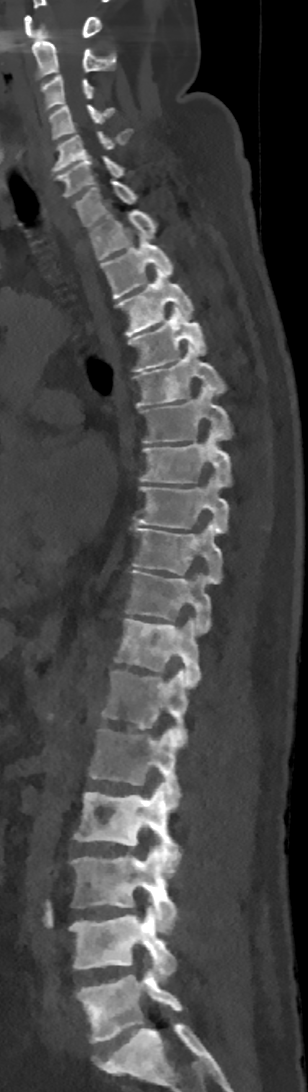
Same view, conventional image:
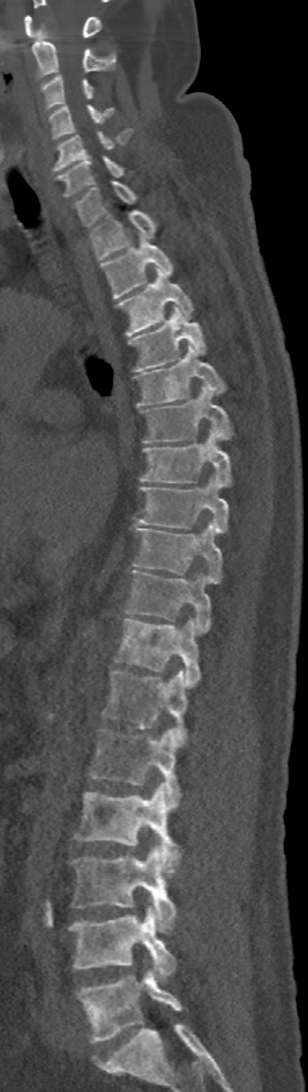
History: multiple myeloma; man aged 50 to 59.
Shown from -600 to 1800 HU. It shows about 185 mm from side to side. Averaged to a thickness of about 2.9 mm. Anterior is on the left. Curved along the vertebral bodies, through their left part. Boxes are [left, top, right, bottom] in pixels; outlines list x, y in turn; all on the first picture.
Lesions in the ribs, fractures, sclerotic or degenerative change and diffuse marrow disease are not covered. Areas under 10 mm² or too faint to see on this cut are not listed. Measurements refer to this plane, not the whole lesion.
First image: sagittal reconstruction of a spine CT, 40 keV virtual monoenergetic image; low-dose technique without contrast.
Vertebrae in view: C1 to L5.
Vertebrae:
C1: [24, 16, 101, 37]
C2: [32, 41, 116, 77]
C3: [42, 75, 93, 109]
C4: [48, 105, 114, 138]
C5: [53, 129, 132, 172]
C6: [56, 157, 124, 196]
C7: [74, 181, 135, 226]
T1: [89, 210, 156, 259]
T2: [100, 237, 173, 299]
T3: [117, 269, 192, 335]
T4: [128, 308, 206, 371]
T5: [135, 345, 226, 405]
T6: [142, 387, 231, 442]
T7: [140, 430, 231, 487]
T8: [139, 478, 228, 532]
T9: [133, 523, 221, 583]
T10: [126, 570, 210, 633]
T11: [113, 619, 200, 686]
T12: [102, 670, 187, 745]
L1: [89, 729, 181, 809]
L2: [74, 783, 179, 874]
L3: [70, 847, 176, 932]
L4: [69, 906, 176, 980]
L5: [78, 971, 181, 1042]
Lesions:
- Focal lytic lesion, 9 mm, at [97, 220, 111, 229].
- Focal lytic lesion, 9 mm, at [147, 375, 161, 387].
- Focal lytic lesion, 5 mm, at [189, 508, 194, 515].
- Focal lytic lesion, 7 mm, at [151, 634, 159, 644].
- Focal lytic lesion, 10 mm, at [115, 702, 126, 718].
- Focal lytic lesion, 13 mm, at [94, 805, 114, 824].
- Focal lytic lesion, 7 mm, at [81, 882, 91, 890].
- Focal lytic lesion, 5 mm, at [130, 874, 137, 878].